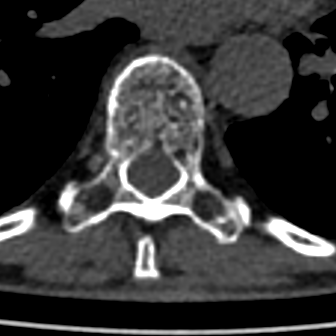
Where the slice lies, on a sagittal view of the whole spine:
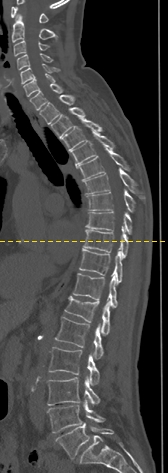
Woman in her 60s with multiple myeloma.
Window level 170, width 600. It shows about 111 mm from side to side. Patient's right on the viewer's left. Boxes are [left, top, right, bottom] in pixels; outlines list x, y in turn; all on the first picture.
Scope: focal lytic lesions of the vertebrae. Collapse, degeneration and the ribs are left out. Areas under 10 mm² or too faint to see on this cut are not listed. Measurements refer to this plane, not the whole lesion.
Top picture: spine CT, axial close-up, conventional image; non-contrast, dual-layer spectral CT.
The slice cuts parts of T8 and T9.
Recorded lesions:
| Label | Size on this cut | Position |
|---|---|---|
| focal osteolytic lesion | 16 mm | seen as 4 separate areas, of which the first was measured, outline [172, 71, 176, 73, 175, 86, 172, 89, 158, 89, 155, 93, 155, 100, 147, 105, 145, 105, 145, 100, 154, 96, 151, 89, 137, 89, 133, 92, 130, 90, 141, 78, 154, 78, 158, 84, 163, 84], outline [136, 118, 138, 120, 135, 126, 144, 136, 143, 139, 136, 136, 119, 139, 118, 130, 125, 128], [166, 90, 190, 104] and [127, 105, 138, 115] |